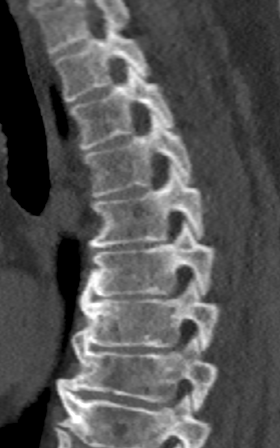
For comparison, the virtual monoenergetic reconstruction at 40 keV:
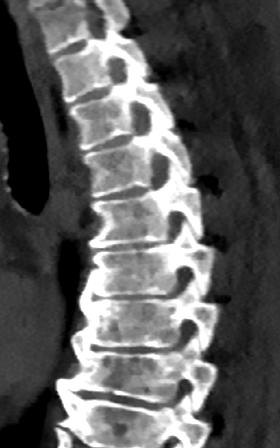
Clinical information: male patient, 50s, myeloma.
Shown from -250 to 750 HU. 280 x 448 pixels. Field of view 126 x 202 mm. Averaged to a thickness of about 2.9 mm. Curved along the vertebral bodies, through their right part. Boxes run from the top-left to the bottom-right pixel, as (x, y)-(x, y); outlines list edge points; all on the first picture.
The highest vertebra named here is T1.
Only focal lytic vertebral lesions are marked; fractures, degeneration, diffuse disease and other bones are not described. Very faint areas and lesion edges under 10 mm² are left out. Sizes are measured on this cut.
First image: spine CT, sagittal reformat, 120 keV virtual monoenergetic image; low-dose, no contrast.
Vertebrae in view: T1 to T10.
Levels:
T1: (36, 0)-(128, 52)
T2: (53, 25)-(148, 101)
T3: (70, 66)-(174, 148)
T4: (84, 114)-(191, 196)
T5: (90, 166)-(204, 247)
T6: (86, 223)-(213, 295)
T7: (79, 281)-(217, 348)
T8: (58, 331)-(217, 409)
T9: (58, 384)-(210, 447)
T10: (56, 429)-(180, 447)
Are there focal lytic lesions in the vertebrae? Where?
7 x 5 mm focal osteolytic lesion, at (105, 159)-(118, 171). 6 x 4 mm focal osteolytic lesion, at (134, 204)-(143, 217). Focal osteolytic lesion, 7 x 6 mm, at (114, 424)-(126, 436).
Total: three focal osteolytic lesions.